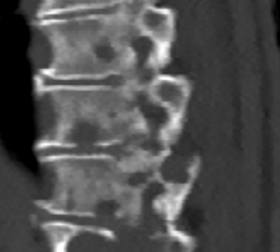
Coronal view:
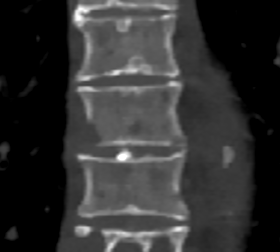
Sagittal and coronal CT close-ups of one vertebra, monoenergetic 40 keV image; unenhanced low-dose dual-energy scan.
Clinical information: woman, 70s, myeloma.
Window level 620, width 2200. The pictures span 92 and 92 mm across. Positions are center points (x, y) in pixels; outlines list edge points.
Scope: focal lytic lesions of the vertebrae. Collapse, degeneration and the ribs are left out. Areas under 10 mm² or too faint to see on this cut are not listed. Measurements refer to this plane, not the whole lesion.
The pictures show the thoracic spine.
The pictures are centered on T7. Neighbors in view: T5, T6, T8 and T9.
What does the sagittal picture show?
Focal lytic lesion, 8 x 6 mm, at center (103, 50).
Focal lytic lesion, 9 x 7 mm, at center (85, 132).
Focal lytic lesion, 8 x 5 mm, at center (106, 207).
Focal lytic lesion, partly visible, at center (116, 241).
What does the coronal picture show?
- Focal lytic lesion, 7 x 5 mm, at center (92, 133).
- Focal lytic lesion, 4 x 4 mm, at center (135, 127).
- Focal lytic lesion, partly visible, seen as 3 separate areas, center (95, 241), center (161, 244) and center (126, 247).
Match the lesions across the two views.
The lesion at center (85, 132) (sagittal) is the one at center (92, 133) (coronal): 8 mm front to back, 5 mm side to side, 7 mm tall.